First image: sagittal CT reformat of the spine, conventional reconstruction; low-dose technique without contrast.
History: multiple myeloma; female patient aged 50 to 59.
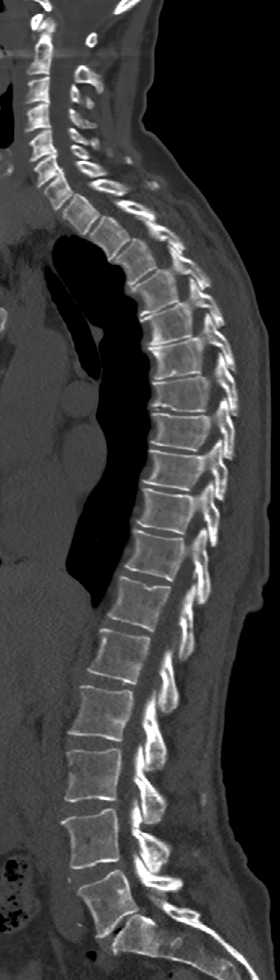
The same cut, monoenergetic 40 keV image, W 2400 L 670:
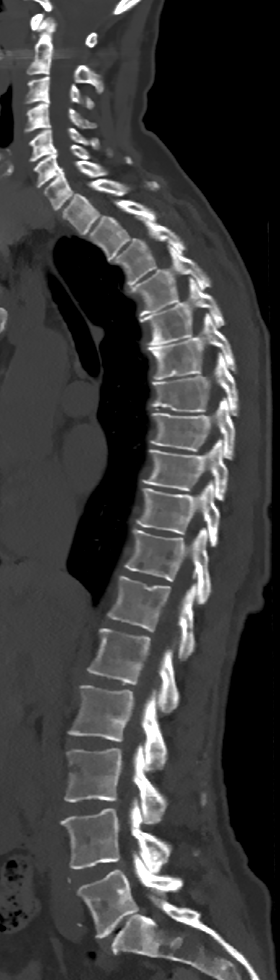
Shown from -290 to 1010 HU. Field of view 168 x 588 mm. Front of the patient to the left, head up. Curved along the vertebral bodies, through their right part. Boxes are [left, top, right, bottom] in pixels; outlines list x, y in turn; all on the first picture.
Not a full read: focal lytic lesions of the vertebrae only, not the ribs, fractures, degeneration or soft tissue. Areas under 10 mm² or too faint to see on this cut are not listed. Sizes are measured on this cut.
The image shows C1 to L5.
Findings:
- Focal osteolytic lesion, 7 x 4 mm, at [48, 188, 55, 197].
- Focal osteolytic lesion, 5 x 3 mm, at [138, 563, 143, 568].
- Focal osteolytic lesion, 6 x 5 mm, at [160, 565, 167, 573].
- Focal osteolytic lesion, 6 x 4 mm, at [166, 551, 172, 558].
- Focal osteolytic lesion, 6 x 5 mm, at [71, 764, 80, 771].
- Focal osteolytic lesion, 7 x 5 mm, at [99, 901, 107, 911].